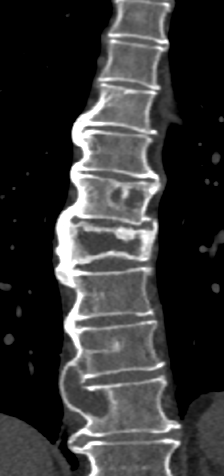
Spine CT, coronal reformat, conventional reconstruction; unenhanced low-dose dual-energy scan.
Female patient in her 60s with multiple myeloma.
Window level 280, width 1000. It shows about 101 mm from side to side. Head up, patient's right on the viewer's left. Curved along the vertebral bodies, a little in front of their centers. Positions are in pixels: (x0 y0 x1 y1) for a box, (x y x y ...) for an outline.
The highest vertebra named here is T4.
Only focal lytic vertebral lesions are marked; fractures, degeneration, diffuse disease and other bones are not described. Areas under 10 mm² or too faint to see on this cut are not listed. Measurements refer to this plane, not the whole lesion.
Levels shown: T4 to L1.
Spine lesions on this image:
1.0 x 0.7 cm osteolytic lesion, in 2 parts (size of the first), (126 189 142 209) and (110 191 121 201).
2.8 x 1.0 cm osteolytic lesion, at (79 231 139 254).
1.0 x 0.7 cm osteolytic lesion, at (81 333 101 348).
2.7 x 1.3 cm osteolytic lesion, outline (68 368 73 368 76 371 78 376 77 381 82 389 101 391 104 394 108 405 107 412 103 416 95 416 70 402 64 384).